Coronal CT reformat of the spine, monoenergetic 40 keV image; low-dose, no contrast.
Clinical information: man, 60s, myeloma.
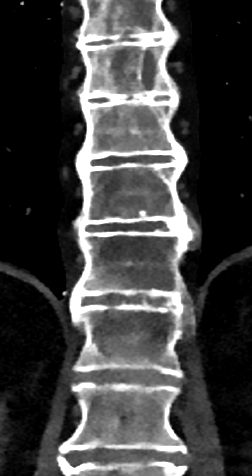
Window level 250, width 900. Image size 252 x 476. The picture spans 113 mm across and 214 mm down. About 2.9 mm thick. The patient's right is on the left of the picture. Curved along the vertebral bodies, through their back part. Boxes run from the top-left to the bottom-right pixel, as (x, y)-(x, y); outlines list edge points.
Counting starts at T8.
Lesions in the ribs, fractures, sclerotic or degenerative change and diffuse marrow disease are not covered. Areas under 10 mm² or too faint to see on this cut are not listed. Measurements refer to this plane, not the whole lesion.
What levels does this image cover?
Levels shown: T8 to L3.
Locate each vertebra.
T8: (78, 0)-(175, 43); T9: (78, 38)-(177, 100); T10: (78, 99)-(184, 161); T11: (76, 159)-(186, 228); T12: (72, 229)-(192, 301); L1: (70, 301)-(184, 375); L2: (59, 384)-(186, 452); L3: (59, 459)-(185, 475)
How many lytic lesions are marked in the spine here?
Five focal osteolytic lesions.
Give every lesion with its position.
Partly shown focal osteolytic lesion, in 2 parts, (120, 0)-(151, 30) and (104, 16)-(112, 31).
20 mm focal osteolytic lesion, in 2 parts (size of the first), outline (133, 46) (137, 46) (140, 51) (131, 52) (129, 54) (131, 60) (125, 62) (123, 72) (126, 75) (134, 72) (136, 76) (126, 89) (121, 85) (114, 84) (115, 71) (111, 69) (111, 60) (113, 58) (114, 50) (126, 49) and (141, 50)-(153, 89).
38 mm focal osteolytic lesion, outline (120, 168) (129, 171) (133, 169) (135, 176) (137, 171) (141, 175) (150, 169) (162, 180) (170, 198) (164, 204) (161, 214) (149, 215) (135, 203) (131, 207) (131, 217) (123, 206) (117, 207) (121, 213) (116, 215) (115, 196) (109, 196) (105, 191) (103, 206) (107, 207) (106, 201) (109, 199) (107, 207) (110, 212) (103, 212) (98, 219) (91, 218) (92, 208) (98, 208) (98, 198) (94, 196) (102, 189) (94, 189) (99, 177) (97, 174) (92, 176) (91, 173).
38 mm focal osteolytic lesion, in 2 parts (size of the first), outline (112, 236) (162, 237) (163, 240) (165, 237) (172, 238) (173, 247) (162, 250) (173, 274) (173, 288) (138, 288) (135, 264) (131, 257) (122, 252) (119, 256) (113, 253) (112, 262) (106, 262) (110, 264) (110, 272) (107, 273) (109, 267) (102, 262) (102, 243) and (126, 266)-(132, 276).
39 mm focal osteolytic lesion, outline (110, 309) (122, 311) (125, 318) (129, 312) (170, 313) (175, 328) (169, 327) (164, 352) (158, 353) (157, 362) (133, 354) (131, 359) (116, 352) (113, 356) (106, 356) (98, 350) (98, 345) (91, 339) (95, 325) (91, 314).